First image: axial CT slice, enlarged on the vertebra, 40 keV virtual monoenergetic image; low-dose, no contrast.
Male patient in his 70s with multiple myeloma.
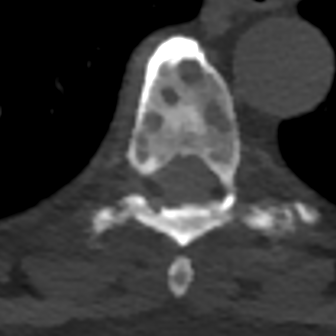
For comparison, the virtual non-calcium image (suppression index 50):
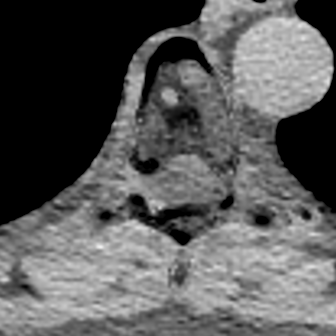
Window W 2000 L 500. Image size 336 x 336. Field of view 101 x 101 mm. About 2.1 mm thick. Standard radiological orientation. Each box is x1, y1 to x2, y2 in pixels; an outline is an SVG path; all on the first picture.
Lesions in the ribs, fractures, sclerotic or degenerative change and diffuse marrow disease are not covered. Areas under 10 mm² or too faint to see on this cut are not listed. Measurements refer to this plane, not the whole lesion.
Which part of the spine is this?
The slice lies in the thoracic spine.
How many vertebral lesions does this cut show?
Four osteolytic lesions.
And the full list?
6 by 5 mm osteolytic lesion, at x1=145 y1=112 x2=161 y2=131.
6 by 4 mm osteolytic lesion, at x1=162 y1=86 x2=177 y2=105.
8 by 7 mm osteolytic lesion, at x1=178 y1=60 x2=203 y2=84.
10 by 6 mm osteolytic lesion, at x1=204 y1=99 x2=229 y2=131.